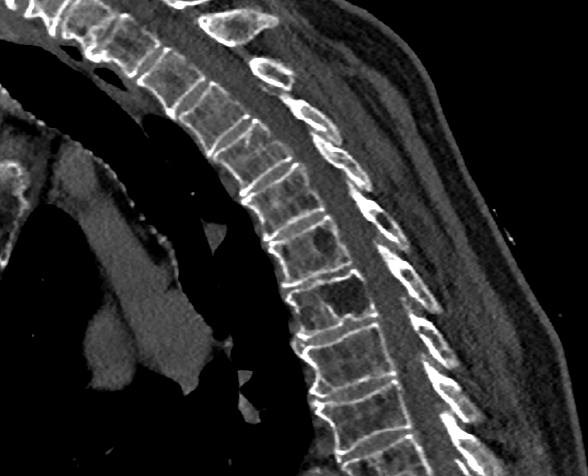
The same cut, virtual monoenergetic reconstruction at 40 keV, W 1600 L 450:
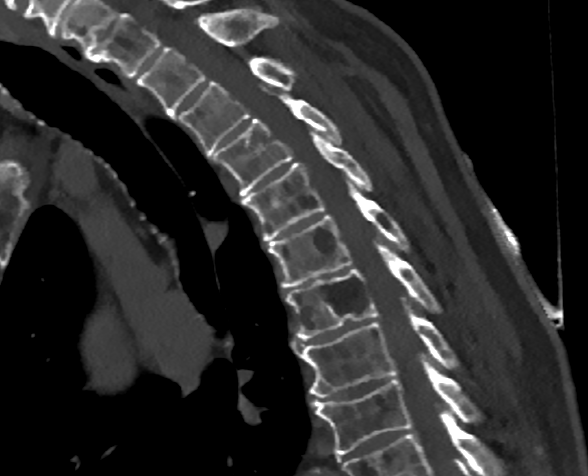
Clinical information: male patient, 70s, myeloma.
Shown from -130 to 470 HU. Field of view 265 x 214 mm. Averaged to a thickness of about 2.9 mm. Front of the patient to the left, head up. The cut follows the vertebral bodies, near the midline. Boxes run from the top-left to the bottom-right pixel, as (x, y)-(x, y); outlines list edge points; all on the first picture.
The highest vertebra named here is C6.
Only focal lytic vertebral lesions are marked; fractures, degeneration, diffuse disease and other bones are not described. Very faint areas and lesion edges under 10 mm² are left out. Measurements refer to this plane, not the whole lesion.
Top picture: sagittal CT reformat of the spine, standard (polyenergetic) image; low-dose, no contrast.
Levels shown: C6 to T10.
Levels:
C6: (25, 0)-(69, 35); C7: (62, 0)-(115, 58); T1: (93, 0)-(207, 76); T2: (138, 11)-(278, 115); T3: (179, 58)-(294, 154); T4: (214, 98)-(340, 194); T5: (244, 135)-(371, 238); T6: (270, 186)-(408, 287); T7: (285, 245)-(439, 339); T8: (302, 304)-(456, 396); T9: (313, 362)-(479, 455); T10: (342, 413)-(501, 475)
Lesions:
| Label | Size on this cut | Position |
|---|---|---|
| lytic lesion | 0.5 x 0.4 cm | (77, 27)-(86, 35) |
| lytic lesion | 1.1 x 0.5 cm | (116, 36)-(137, 50) |
| lytic lesion | 1.0 x 0.6 cm | (159, 71)-(181, 84) |
| lytic lesion | 1.1 x 0.7 cm | in 2 parts (size of the first), (240, 160)-(259, 181) and (229, 146)-(243, 156) |
| lytic lesion | 1.0 x 0.6 cm | in 2 parts (size of the first), (296, 196)-(317, 208) and (283, 183)-(293, 195) |
| lytic lesion | 1.4 x 1.0 cm | in 2 parts (size of the first), (313, 227)-(334, 257) and (281, 245)-(288, 258) |
| lytic lesion | 2.4 x 1.7 cm | in 2 parts (size of the first), outline (351, 277) (358, 278) (362, 283) (364, 295) (367, 299) (367, 307) (358, 315) (353, 312) (338, 314) (318, 289) (323, 285) (338, 283) and outline (296, 294) (301, 294) (303, 305) (312, 307) (310, 320) (315, 325) (312, 329) (309, 329) (300, 321) (300, 310) (302, 306) (294, 298) |
| lytic lesion | 0.7 x 0.6 cm | in 2 parts (size of the first), (320, 349)-(332, 363) and (324, 372)-(336, 381) |
| lytic lesion | 2.8 x 1.6 cm | outline (377, 398) (382, 399) (382, 404) (388, 408) (382, 415) (379, 428) (375, 428) (369, 432) (360, 429) (357, 438) (349, 439) (347, 445) (342, 445) (339, 436) (343, 431) (342, 426) (347, 425) (348, 422) (343, 420) (336, 423) (333, 418) (339, 417) (345, 407) (351, 409) (355, 420) (360, 420) (364, 416) (375, 417) (382, 408) (377, 402) |
| lytic lesion | partly shown | in 2 parts, (355, 461)-(377, 475) and (383, 454)-(392, 464) |